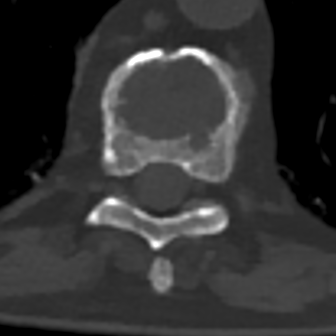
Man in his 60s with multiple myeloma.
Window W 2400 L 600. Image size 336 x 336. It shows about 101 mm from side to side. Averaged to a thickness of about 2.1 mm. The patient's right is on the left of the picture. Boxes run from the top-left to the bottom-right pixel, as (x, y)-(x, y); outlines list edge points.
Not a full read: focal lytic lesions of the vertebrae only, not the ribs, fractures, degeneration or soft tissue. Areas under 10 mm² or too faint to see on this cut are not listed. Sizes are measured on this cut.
Spine CT, axial close-up, monoenergetic 40 keV image; low-dose technique without contrast.
Thoracic spine.
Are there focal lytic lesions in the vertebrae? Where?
- 33 by 27 mm lytic lesion, outline (191, 56) (214, 72) (224, 99) (224, 118) (209, 127) (208, 141) (198, 151) (190, 145) (189, 134) (152, 139) (118, 115) (124, 102) (118, 92) (135, 72).